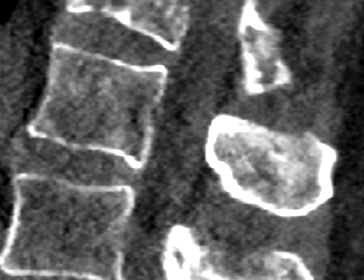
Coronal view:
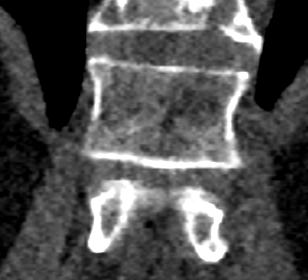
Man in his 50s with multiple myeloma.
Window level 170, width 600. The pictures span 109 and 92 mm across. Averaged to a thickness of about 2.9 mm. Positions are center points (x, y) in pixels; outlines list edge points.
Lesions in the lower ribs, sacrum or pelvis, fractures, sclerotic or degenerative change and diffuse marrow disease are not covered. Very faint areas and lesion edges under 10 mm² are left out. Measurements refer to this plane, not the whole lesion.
Sagittal and coronal CT close-ups of one vertebra, conventional reconstruction; unenhanced low-dose dual-energy scan.
The pictures show the thoracic and lumbar spine.
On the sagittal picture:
| Label | Size on this cut | Position |
|---|---|---|
| focal lytic lesion | partly visible | center (106, 5) |
| focal lytic lesion | 10 mm | center (158, 18) |
| focal lytic lesion | 14 mm | outline (129, 110) (138, 112) (136, 119) (143, 131) (140, 148) (136, 154) (128, 151) (129, 144) (137, 136) (131, 125) |
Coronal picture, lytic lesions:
| Label | Size on this cut | Position |
|---|---|---|
| focal lytic lesion | 7 mm | seen as 2 separate areas, of which the first was measured, center (113, 13) and center (131, 11) |
| focal lytic lesion | partly visible | center (220, 9) |
| focal lytic lesion | 19 mm | seen as 2 separate areas, of which the first was measured, center (188, 113) and outline (178, 134) (189, 143) (183, 146) (177, 155) (144, 155) (139, 152) (155, 150) (161, 143) (167, 144) |